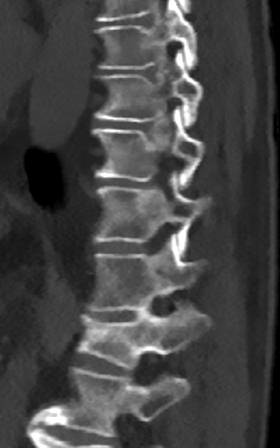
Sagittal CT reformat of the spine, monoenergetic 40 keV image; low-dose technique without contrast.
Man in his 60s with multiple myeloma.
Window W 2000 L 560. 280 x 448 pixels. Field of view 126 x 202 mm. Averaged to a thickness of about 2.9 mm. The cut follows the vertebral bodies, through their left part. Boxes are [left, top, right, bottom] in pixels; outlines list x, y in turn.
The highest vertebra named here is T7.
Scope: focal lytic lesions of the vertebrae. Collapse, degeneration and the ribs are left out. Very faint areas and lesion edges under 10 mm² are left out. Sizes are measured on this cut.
Levels shown: T7 to L3.
Lesions:
No focal lytic lesion is marked on this image.